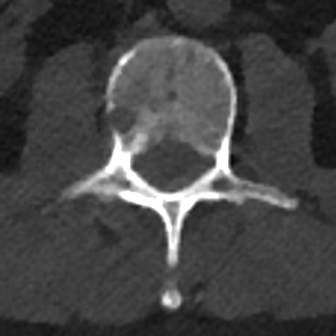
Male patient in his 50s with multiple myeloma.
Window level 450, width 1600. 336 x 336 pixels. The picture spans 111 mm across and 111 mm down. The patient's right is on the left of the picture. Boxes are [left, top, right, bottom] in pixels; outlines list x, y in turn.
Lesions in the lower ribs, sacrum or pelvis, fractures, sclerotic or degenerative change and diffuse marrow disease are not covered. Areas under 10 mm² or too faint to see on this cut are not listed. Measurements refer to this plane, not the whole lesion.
Axial CT slice, enlarged on the vertebra, monoenergetic 40 keV image; non-contrast, dual-layer spectral CT.
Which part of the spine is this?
The slice lies in the lumbar spine.
Level: L2.
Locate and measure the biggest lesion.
Focal osteolytic lesion, 9 x 8 mm, at [109, 107, 135, 132].